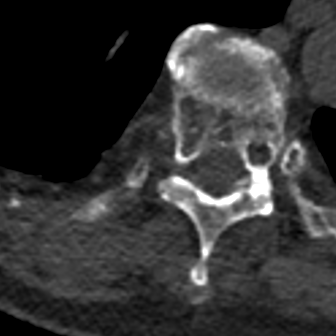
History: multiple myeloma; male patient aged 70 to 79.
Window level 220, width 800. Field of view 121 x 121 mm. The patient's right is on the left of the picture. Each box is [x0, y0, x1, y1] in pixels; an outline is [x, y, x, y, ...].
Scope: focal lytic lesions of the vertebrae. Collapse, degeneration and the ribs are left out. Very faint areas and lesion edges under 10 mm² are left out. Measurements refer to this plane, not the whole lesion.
Axial CT of the spine, zoomed in, conventional reconstruction; low-dose, no contrast.
Thoracic spine.
The slice cuts parts of T8 and T9.
Vertebra: [159, 25, 283, 257].
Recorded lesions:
| Finding | Size | Location |
|---|---|---|
| focal lytic lesion | 7 mm | [184, 133, 199, 148] |
| focal lytic lesion | 9 mm | [246, 142, 269, 165] |